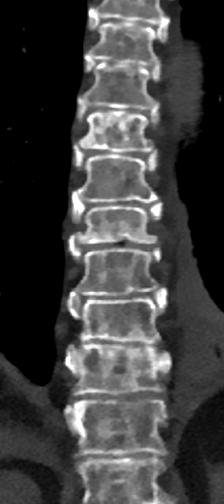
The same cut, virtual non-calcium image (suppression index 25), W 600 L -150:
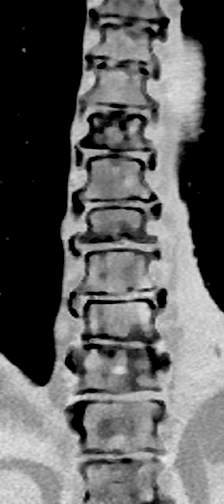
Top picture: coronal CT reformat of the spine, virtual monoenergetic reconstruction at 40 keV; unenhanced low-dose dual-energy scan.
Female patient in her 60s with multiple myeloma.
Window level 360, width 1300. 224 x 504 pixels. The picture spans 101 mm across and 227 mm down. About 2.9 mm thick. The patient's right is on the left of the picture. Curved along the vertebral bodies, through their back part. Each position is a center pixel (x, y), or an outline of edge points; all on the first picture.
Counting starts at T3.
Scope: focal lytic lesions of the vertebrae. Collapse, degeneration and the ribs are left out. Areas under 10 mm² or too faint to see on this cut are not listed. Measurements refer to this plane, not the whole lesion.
Levels shown: T3 to L1.
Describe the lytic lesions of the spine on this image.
- Focal lytic lesion, 5 x 4 mm, at center (129, 183).
- Focal lytic lesion, 7 x 5 mm, at center (96, 218).
- Focal lytic lesion, 14 x 7 mm, at center (143, 273).
- Focal lytic lesion, 9 x 5 mm, at center (143, 311).
- Focal lytic lesion, 10 x 6 mm, at center (92, 359).
- Focal lytic lesion, 14 x 8 mm, at center (152, 377).
- Focal lytic lesion, 13 x 6 mm, at center (143, 428).